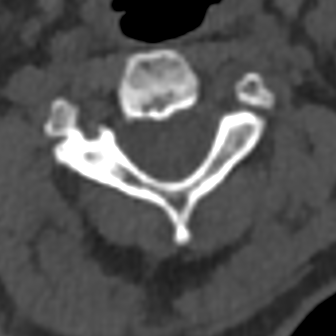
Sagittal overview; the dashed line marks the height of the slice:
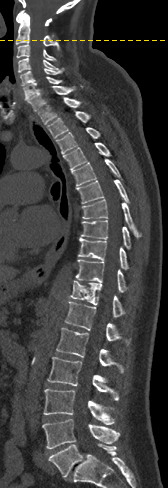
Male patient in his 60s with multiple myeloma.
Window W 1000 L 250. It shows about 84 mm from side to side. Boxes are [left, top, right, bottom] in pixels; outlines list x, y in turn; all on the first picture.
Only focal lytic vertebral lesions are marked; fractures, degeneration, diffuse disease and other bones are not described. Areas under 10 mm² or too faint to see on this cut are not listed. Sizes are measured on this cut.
First image: axial CT slice, enlarged on the vertebra, standard (polyenergetic) image; non-contrast, dual-layer spectral CT.
The slice passes through C2.
The vertebra's cross-section is at [44, 50, 273, 244].
Recorded lesions:
Focal lytic lesion, 8 x 3 mm, at [142, 93, 172, 111].
Total: one focal lytic lesion.